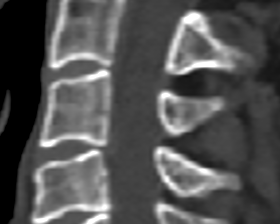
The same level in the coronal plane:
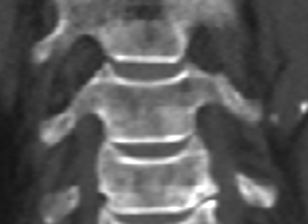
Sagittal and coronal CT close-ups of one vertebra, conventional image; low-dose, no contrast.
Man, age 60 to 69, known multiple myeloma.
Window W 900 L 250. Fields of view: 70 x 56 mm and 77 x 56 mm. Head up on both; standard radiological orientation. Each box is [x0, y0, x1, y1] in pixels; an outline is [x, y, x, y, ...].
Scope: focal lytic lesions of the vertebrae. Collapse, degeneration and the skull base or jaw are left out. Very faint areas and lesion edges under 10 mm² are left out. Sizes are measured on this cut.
Cervical spine.
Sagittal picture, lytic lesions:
| Finding | Size | Location |
|---|---|---|
| focal lytic lesion | 5 x 4 mm | [196, 36, 210, 54] |
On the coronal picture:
No lytic lesion was outlined on this cut.